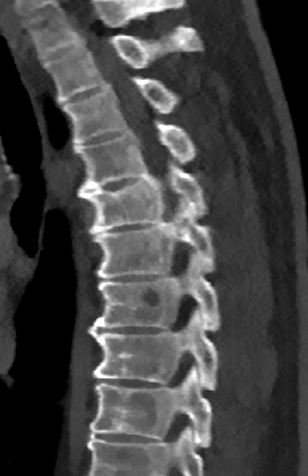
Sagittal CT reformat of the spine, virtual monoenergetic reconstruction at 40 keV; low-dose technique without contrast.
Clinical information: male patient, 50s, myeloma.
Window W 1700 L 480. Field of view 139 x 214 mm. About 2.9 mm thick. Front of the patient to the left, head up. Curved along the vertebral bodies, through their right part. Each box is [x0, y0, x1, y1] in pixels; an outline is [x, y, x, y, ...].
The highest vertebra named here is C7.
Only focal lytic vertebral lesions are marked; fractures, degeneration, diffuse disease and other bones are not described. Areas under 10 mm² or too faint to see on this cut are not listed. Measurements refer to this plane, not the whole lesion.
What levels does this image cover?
The image shows C7 to T10.
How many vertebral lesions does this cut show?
Two focal osteolytic lesions.
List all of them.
Focal osteolytic lesion, 8 x 7 mm, at [142, 288, 158, 305].
Focal osteolytic lesion, 13 x 9 mm, outline [138, 393, 144, 393, 147, 398, 154, 400, 155, 404, 151, 407, 151, 411, 154, 413, 152, 416, 146, 417, 148, 412, 144, 406, 127, 405, 133, 398, 133, 395].